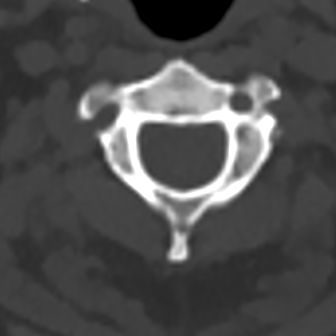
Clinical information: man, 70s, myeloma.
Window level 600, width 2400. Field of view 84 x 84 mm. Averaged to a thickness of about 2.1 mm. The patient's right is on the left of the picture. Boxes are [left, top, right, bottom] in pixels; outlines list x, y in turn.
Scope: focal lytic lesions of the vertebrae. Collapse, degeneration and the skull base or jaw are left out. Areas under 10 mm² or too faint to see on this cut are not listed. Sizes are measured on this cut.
Spine CT, axial close-up, virtual monoenergetic reconstruction at 40 keV; low-dose, no contrast.
The slice passes through C2.
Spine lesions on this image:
No lytic lesion is recorded on this cut.